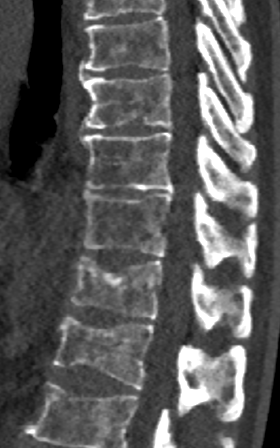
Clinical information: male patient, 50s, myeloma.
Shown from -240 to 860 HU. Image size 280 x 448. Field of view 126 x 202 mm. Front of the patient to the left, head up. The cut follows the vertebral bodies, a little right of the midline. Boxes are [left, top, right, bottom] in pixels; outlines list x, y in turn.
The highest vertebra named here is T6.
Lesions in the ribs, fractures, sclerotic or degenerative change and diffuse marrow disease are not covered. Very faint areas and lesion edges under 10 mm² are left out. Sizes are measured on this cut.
Sagittal reconstruction of a spine CT, conventional reconstruction; unenhanced low-dose dual-energy scan.
Levels shown: T6 to L2.
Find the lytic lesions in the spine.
| Label | Size on this cut | Position |
|---|---|---|
| focal lytic lesion | 17 x 12 mm, about 80 HU inside | in 2 parts (size of the first), outline [139, 32, 143, 32, 154, 38, 159, 50, 158, 53, 156, 54, 155, 51, 148, 46, 142, 51, 142, 57, 139, 60, 124, 59, 130, 55, 130, 50, 127, 45, 128, 41, 135, 38] and [94, 33, 121, 60] |
| focal lytic lesion | 19 x 9 mm, about 70 HU inside | in 2 parts (size of the first), outline [152, 90, 159, 94, 158, 103, 153, 106, 139, 106, 137, 108, 132, 108, 128, 112, 122, 112, 120, 105, 124, 93, 131, 93, 133, 96, 129, 101, 131, 105, 141, 105, 142, 104, 139, 102, 141, 100, 147, 100, 150, 103, 154, 102, 150, 95] and [102, 105, 120, 124] |
| focal lytic lesion | 23 x 17 mm, about 50 HU inside | in 3 parts (size of the first), [94, 141, 132, 184], [139, 142, 167, 161] and [131, 162, 150, 181] |
| focal lytic lesion | 30 x 19 mm, about 70 HU inside | outline [97, 201, 119, 206, 122, 204, 135, 205, 144, 219, 142, 227, 150, 237, 141, 240, 139, 233, 132, 232, 131, 236, 124, 239, 119, 235, 119, 231, 110, 228, 104, 241, 97, 242, 98, 221, 94, 212, 94, 204] |
| focal lytic lesion | 5 x 2 mm | [84, 269, 89, 279] |
| focal lytic lesion | 17 x 8 mm, about 70 HU inside | outline [70, 329, 72, 329, 76, 337, 82, 337, 83, 340, 69, 349, 70, 352, 67, 355, 71, 356, 72, 359, 69, 365, 65, 365, 62, 353, 66, 352, 65, 345, 72, 344, 67, 341, 67, 337, 70, 335] |
| focal lytic lesion | 6 x 6 mm | [221, 387, 233, 399] |
| focal lytic lesion | 15 x 10 mm, about 110 HU inside | in 2 parts (size of the first), outline [78, 402, 89, 407, 88, 413, 91, 421, 90, 423, 77, 424, 79, 416, 75, 415, 75, 410, 62, 407, 69, 403, 76, 404] and [44, 420, 60, 437] |
| focal lytic lesion | partly shown | in 2 parts, [105, 438, 120, 447] and [115, 404, 125, 415] |